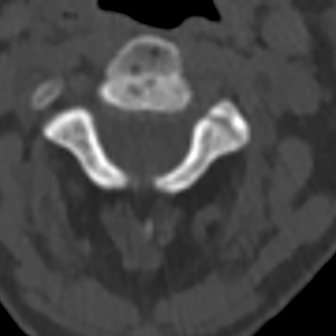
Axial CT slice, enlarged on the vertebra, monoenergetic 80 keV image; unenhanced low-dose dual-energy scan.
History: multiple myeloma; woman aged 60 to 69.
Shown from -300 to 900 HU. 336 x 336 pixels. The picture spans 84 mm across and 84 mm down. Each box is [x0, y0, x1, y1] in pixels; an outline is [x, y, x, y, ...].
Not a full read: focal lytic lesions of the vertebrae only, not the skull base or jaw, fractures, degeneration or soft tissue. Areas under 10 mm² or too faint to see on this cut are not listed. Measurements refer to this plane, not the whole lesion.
The slice cuts parts of C2 and C3.
C2 lies at [33, 35, 240, 228].
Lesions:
No lytic lesion was outlined on this cut.